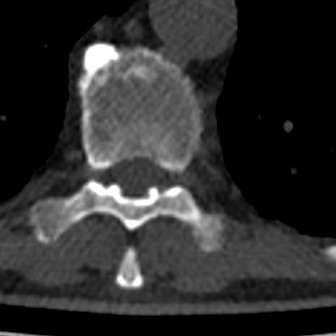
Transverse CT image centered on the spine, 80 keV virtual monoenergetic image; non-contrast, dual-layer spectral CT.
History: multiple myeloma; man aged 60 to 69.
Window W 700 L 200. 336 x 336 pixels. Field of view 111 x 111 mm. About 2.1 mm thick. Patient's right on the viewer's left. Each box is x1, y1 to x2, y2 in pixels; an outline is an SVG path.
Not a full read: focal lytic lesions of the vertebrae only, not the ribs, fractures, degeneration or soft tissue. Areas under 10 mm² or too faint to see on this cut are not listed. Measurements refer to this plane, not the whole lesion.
Thoracic spine.
The slice cuts parts of T9 and T10.
T10 lies at x1=34 y1=44 x2=223 y2=248.
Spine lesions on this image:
No lytic lesion was outlined on this cut.